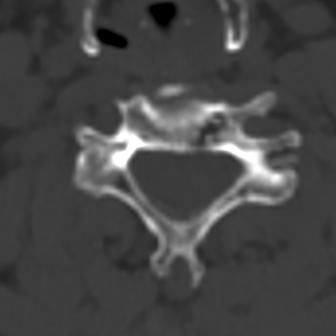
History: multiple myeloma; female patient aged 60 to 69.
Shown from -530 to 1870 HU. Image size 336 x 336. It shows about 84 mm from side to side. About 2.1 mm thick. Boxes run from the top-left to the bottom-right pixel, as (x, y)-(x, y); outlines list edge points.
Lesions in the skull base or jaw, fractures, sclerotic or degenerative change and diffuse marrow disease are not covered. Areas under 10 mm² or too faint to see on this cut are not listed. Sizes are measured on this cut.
Axial CT slice, enlarged on the vertebra, 40 keV virtual monoenergetic image; unenhanced low-dose dual-energy scan.
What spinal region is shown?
Region: cervical spine.
The vertebra's cross-section is at (74, 92)-(301, 282).
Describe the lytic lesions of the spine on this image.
- 10 x 4 mm focal lytic lesion, outline (215, 116) (223, 117) (223, 125) (216, 132) (215, 139) (207, 134) (203, 145) (195, 145) (194, 140) (201, 129) (207, 123) (219, 121).